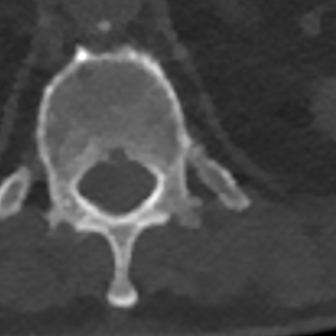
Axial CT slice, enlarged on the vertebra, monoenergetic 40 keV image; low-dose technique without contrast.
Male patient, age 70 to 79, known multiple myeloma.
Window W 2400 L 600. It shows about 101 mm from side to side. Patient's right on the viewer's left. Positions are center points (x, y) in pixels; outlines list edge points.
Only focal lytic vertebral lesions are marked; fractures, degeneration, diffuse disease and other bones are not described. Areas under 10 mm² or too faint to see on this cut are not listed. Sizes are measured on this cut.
Region: thoracic spine.
This is T12.
Recorded lesions:
No focal lytic lesion is marked on this image.